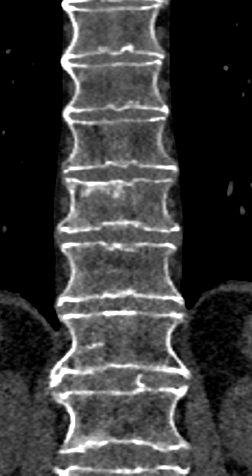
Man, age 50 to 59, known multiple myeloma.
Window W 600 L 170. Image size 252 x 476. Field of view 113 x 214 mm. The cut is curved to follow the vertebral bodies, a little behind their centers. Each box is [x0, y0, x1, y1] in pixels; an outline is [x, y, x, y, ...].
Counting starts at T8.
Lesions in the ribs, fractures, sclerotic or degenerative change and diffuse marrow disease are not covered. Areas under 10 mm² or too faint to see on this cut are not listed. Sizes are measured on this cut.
Coronal reconstruction of a spine CT, conventional reconstruction; low-dose technique without contrast.
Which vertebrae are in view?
Vertebrae in view: T8 to L3.
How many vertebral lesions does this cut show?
Four lytic lesions.
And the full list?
Lytic lesion, 19 by 11 mm, at [82, 125, 110, 163].
Lytic lesion, 17 by 5 mm, at [94, 256, 131, 266].
Lytic lesion, 4 by 3 mm, at [68, 358, 74, 367].
Lytic lesion, 17 by 10 mm, outline [145, 332, 152, 337, 149, 342, 150, 347, 153, 348, 155, 352, 164, 355, 165, 357, 163, 359, 160, 357, 158, 361, 151, 361, 153, 356, 151, 352, 145, 354, 137, 354, 135, 352, 132, 338, 135, 335, 143, 335].